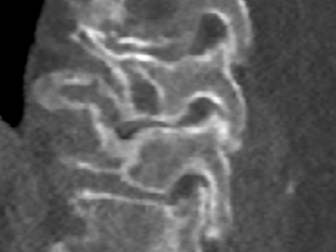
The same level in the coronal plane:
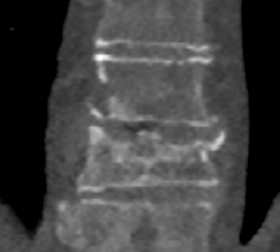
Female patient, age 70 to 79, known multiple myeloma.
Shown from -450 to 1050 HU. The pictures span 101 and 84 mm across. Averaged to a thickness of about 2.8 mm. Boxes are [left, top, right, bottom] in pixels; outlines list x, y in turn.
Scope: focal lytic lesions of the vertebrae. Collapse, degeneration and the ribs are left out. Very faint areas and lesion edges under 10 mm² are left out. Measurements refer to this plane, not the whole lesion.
Spine CT, one level in sagittal and coronal reformats, conventional image; non-contrast, dual-layer spectral CT.
Region: thoracic spine.
Centered on T10. Neighbors in view: T9, T11 and T12.
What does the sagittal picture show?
11 x 7 mm osteolytic lesion, at [132, 83, 157, 113].
10 x 6 mm osteolytic lesion, at [67, 133, 97, 154].
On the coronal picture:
11 x 6 mm osteolytic lesion, at [88, 83, 107, 117].
5 x 3 mm osteolytic lesion, at [165, 67, 179, 78].
8 x 2 mm osteolytic lesion, at [109, 133, 135, 138].
5 x 3 mm osteolytic lesion, at [184, 165, 200, 174].
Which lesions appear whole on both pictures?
The lesion at [132, 83, 157, 113] (sagittal) is the one at [88, 83, 107, 117] (coronal): 8 mm front to back, 6 mm side to side, 10 mm tall.